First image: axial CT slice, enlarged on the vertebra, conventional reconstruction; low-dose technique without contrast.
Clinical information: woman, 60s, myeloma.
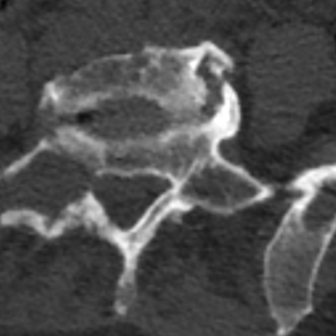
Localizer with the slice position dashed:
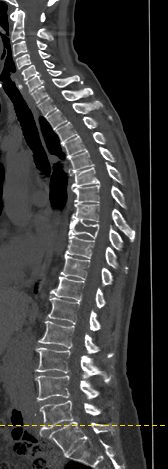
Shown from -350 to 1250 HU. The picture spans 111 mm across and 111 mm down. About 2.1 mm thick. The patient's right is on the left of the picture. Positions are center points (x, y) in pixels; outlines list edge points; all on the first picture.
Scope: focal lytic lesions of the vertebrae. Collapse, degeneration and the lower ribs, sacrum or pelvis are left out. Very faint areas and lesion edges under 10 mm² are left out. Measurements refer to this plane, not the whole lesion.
The slice passes through L5.
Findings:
| Finding | Size | Location |
|---|---|---|
| focal osteolytic lesion | 10 x 4 mm | center (123, 160) |